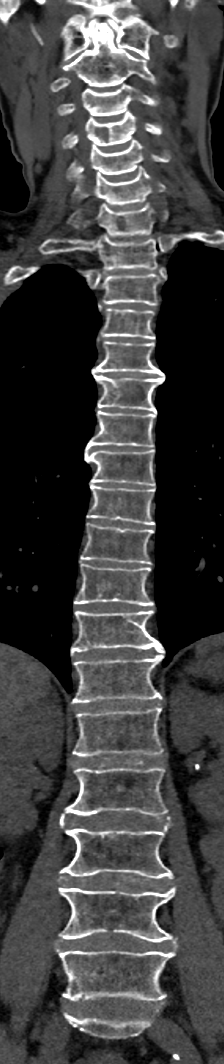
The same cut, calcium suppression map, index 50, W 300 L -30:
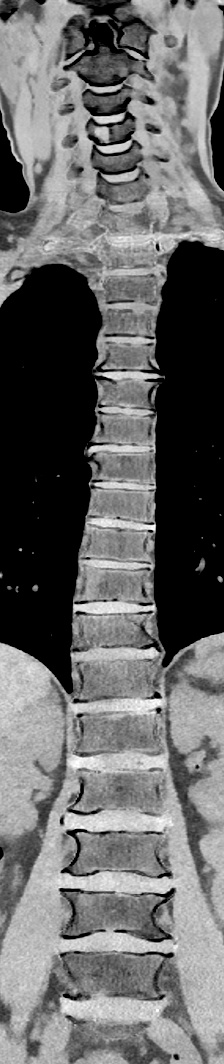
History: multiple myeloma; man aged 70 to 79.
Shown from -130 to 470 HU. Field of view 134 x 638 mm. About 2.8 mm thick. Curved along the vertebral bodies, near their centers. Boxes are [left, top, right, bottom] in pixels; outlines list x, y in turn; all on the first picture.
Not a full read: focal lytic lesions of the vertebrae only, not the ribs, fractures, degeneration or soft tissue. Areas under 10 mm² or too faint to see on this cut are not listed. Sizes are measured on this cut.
First image: coronal CT reformat of the spine, conventional image; low-dose technique without contrast.
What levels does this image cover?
Vertebrae in view: C1 to L5.
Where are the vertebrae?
C1: [62, 19, 177, 60]
C2: [51, 23, 155, 91]
C3: [57, 85, 158, 116]
C4: [63, 111, 161, 147]
C5: [68, 140, 169, 175]
C6: [73, 167, 164, 204]
C7: [68, 203, 167, 235]
T1: [98, 236, 157, 269]
T2: [102, 274, 158, 305]
T3: [101, 309, 153, 338]
T4: [96, 341, 161, 374]
T5: [96, 376, 161, 410]
T6: [87, 412, 155, 447]
T7: [89, 451, 155, 484]
T8: [87, 487, 153, 523]
T9: [80, 524, 152, 563]
T10: [74, 565, 153, 605]
T11: [71, 611, 163, 652]
T12: [73, 655, 163, 702]
L1: [73, 709, 163, 755]
L2: [65, 768, 166, 815]
L3: [60, 829, 172, 877]
L4: [59, 888, 175, 941]
L5: [59, 951, 174, 1000]
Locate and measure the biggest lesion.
Osteolytic lesion, 1.4 x 0.9 cm, at [98, 56, 112, 77]; attenuation near 40 HU.
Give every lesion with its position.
- Osteolytic lesion, 0.5 x 0.5 cm, at [74, 38, 81, 45].
- Osteolytic lesion, 1.4 x 0.9 cm, at [98, 56, 112, 77]; attenuation near 40 HU.
- Osteolytic lesion, 1.0 x 0.8 cm, at [95, 127, 108, 140]; attenuation near 80 HU.
- Osteolytic lesion, 0.8 x 0.4 cm, at [117, 216, 123, 229].
- Osteolytic lesion, 0.9 x 0.7 cm, at [85, 585, 96, 598]; attenuation near 50 HU.
- Osteolytic lesion, 0.5 x 0.4 cm, at [126, 782, 132, 788].